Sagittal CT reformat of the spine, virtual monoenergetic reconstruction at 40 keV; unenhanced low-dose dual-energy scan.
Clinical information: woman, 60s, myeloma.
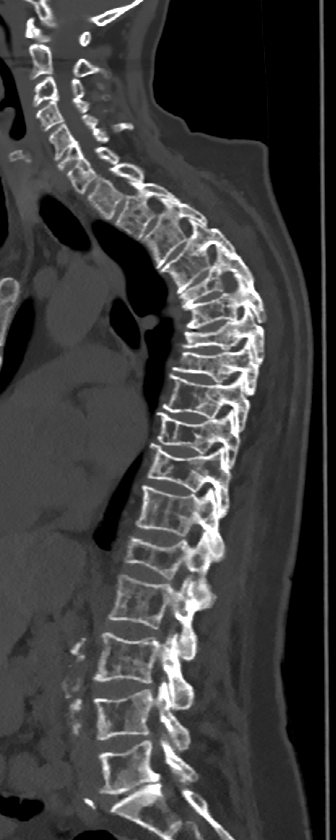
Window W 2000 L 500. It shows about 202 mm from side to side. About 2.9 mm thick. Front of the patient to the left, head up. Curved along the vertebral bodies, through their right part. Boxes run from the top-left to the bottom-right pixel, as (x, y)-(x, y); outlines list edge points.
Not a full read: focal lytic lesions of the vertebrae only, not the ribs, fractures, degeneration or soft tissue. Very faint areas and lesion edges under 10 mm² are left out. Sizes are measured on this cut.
Levels shown: C1 to L5.
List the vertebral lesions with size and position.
[{"label": "osteolytic lesion", "size": "10 mm", "location": "(40, 83)-(52, 96)"},
{"label": "osteolytic lesion", "size": "4 mm", "location": "(71, 149)-(75, 155)"},
{"label": "osteolytic lesion", "size": "6 mm", "location": "(73, 169)-(78, 178)"},
{"label": "osteolytic lesion", "size": "4 mm", "location": "(134, 210)-(140, 214)"},
{"label": "osteolytic lesion", "size": "14 mm", "location": "(158, 235)-(171, 257)"},
{"label": "osteolytic lesion", "size": "14 mm", "location": "(174, 257)-(190, 278)"},
{"label": "osteolytic lesion", "size": "5 mm", "location": "(208, 281)-(214, 288)"},
{"label": "osteolytic lesion", "size": "12 mm", "location": "(210, 304)-(228, 317)"},
{"label": "osteolytic lesion", "size": "23 mm", "location": "outline (181, 383) (194, 387) (195, 390) (205, 389) (204, 396) (198, 395) (195, 392) (192, 393) (192, 395) (197, 400) (197, 405) (194, 408) (173, 408) (174, 402) (177, 397) (177, 391)"},
{"label": "osteolytic lesion", "size": "18 mm", "location": "seen as 2 separate areas, of which the first was measured, (177, 426)-(205, 441) and (166, 422)-(175, 440)"},
{"label": "osteolytic lesion", "size": "19 mm", "location": "outline (170, 460) (186, 461) (191, 466) (184, 480) (174, 478) (170, 475) (171, 471) (174, 468) (172, 464) (167, 466) (163, 472) (161, 471) (163, 465) (168, 463)"},
{"label": "osteolytic lesion", "size": "12 mm", "location": "(204, 461)-(218, 476)"},
{"label": "osteolytic lesion", "size": "18 mm", "location": "seen as 2 separate areas, of which the first was measured, (169, 500)-(184, 529) and (155, 497)-(168, 525)"},
{"label": "osteolytic lesion", "size": "18 mm", "location": "seen as 2 separate areas, of which the first was measured, outline (176, 548) (179, 548) (181, 550) (181, 553) (175, 559) (174, 562) (170, 564) (169, 568) (163, 569) (156, 564) (156, 554) (165, 552) (171, 557) (175, 552) and (133, 546)-(150, 559)"},
{"label": "osteolytic lesion", "size": "17 mm", "location": "seen as 2 separate areas, of which the first was measured, (148, 590)-(162, 615) and (127, 585)-(145, 614)"},
{"label": "osteolytic lesion", "size": "19 mm", "location": "seen as 4 separate areas, of which the first was measured, outline (111, 640) (116, 644) (120, 645) (118, 651) (118, 658) (122, 662) (114, 664) (112, 666) (114, 670) (109, 671) (106, 668) (106, 662) (107, 658) (110, 655), (124, 644)-(150, 661), (135, 671)-(140, 676) and (121, 669)-(126, 674)"},
{"label": "osteolytic lesion", "size": "22 mm", "location": "outline (128, 699) (130, 699) (132, 703) (130, 708) (126, 711) (126, 715) (124, 717) (124, 727) (120, 731) (115, 731) (112, 722) (109, 719) (106, 719) (100, 703) (103, 702) (106, 705) (109, 705) (113, 702) (114, 705) (117, 707) (121, 702) (124, 702)"},
{"label": "osteolytic lesion", "size": "19 mm", "location": "outline (113, 757) (130, 758) (127, 763) (127, 767) (117, 773) (114, 782) (111, 782) (109, 760)"}]